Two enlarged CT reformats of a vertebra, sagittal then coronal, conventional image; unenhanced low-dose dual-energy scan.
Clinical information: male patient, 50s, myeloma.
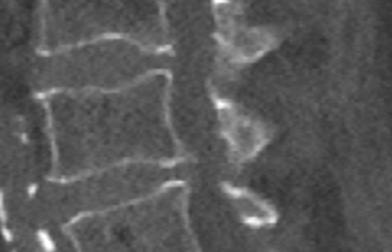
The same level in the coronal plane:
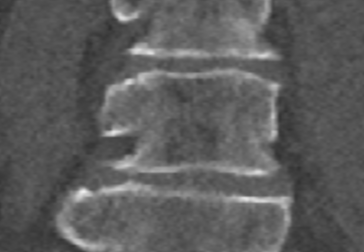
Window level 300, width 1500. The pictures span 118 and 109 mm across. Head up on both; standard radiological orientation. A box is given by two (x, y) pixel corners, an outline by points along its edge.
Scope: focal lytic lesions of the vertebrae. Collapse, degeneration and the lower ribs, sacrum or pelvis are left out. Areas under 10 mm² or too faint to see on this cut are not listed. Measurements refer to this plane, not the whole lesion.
The pictures show the lumbar spine.
The pictures are centered on L4. Also in view: L3 and L5.
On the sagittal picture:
- Partly shown osteolytic lesion, outline (128, 0) (153, 0) (157, 12) (147, 14) (142, 20) (134, 15) (136, 10) (127, 5).
- 15 mm osteolytic lesion, outline (145, 110) (156, 114) (158, 124) (167, 129) (171, 138) (170, 151) (163, 149) (159, 139) (153, 142) (137, 131) (136, 123); attenuation near 20 HU.
- 7 mm osteolytic lesion, at (114, 225)-(132, 245).
- Partly shown osteolytic lesion, outline (174, 213) (181, 215) (184, 228) (181, 243) (184, 251) (171, 251) (163, 245) (172, 233); attenuation near 20 HU.
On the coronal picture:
17 mm osteolytic lesion, in 2 parts (size of the first), outline (193, 119) (212, 125) (218, 136) (218, 143) (207, 146) (202, 153) (201, 144) (184, 145) (175, 151) (173, 160) (168, 161) (168, 143) (172, 139) (178, 142) (179, 126) (186, 125) and (172, 84)-(192, 104); attenuation near 0 HU.